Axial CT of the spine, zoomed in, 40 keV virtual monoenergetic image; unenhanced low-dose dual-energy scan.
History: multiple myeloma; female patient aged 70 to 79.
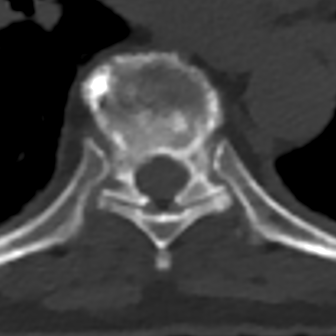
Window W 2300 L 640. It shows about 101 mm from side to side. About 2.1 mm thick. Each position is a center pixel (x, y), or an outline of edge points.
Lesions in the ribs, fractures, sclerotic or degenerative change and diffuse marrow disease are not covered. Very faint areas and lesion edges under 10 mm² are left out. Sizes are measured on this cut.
Thoracic spine.
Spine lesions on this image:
- 6 x 4 mm focal osteolytic lesion, at center (154, 73).